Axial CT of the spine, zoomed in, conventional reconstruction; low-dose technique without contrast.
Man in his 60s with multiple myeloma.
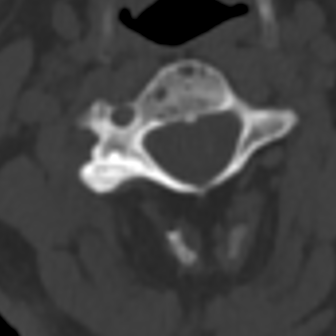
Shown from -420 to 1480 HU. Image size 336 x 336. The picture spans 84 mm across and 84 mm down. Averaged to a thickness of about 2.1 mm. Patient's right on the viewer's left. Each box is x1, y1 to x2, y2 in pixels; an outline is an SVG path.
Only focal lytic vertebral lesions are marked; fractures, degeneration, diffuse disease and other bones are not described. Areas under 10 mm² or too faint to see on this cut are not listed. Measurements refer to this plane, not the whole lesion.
The slice lies in the cervical spine.
The vertebra's cross-section is at x1=80 y1=59 x2=297 y2=191.
Findings:
No lytic lesion was outlined on this cut.